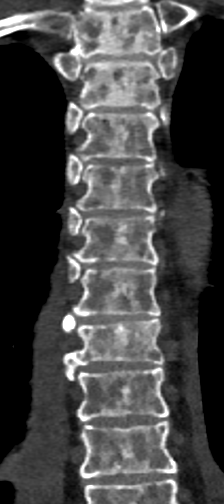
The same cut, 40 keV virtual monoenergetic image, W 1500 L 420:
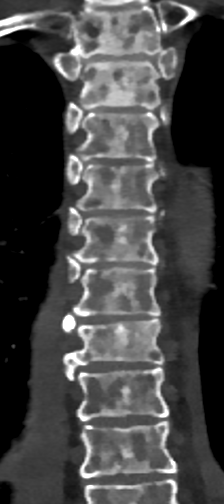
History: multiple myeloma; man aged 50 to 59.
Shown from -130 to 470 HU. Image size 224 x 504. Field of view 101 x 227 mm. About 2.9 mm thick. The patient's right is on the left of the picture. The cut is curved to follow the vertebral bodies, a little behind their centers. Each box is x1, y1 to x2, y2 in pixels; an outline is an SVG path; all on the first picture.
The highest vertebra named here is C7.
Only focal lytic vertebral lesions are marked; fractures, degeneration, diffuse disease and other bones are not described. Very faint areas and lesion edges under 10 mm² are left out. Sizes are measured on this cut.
First image: spine CT, coronal reformat, virtual monoenergetic reconstruction at 80 keV; low-dose technique without contrast.
Vertebrae in view: C7 to T10.
Lesions:
Osteolytic lesion, 8 x 6 mm, at x1=82 y1=21 x2=98 y2=37.
Osteolytic lesion, 6 x 4 mm, at x1=84 y1=41 x2=96 y2=51.
Osteolytic lesion, 7 x 5 mm, at x1=121 y1=36 x2=134 y2=48.
Osteolytic lesion, 12 x 7 mm, seen as 2 separate areas, of which the first was measured, x1=129 y1=16 x2=154 y2=32 and x1=148 y1=41 x2=155 y2=51.
Osteolytic lesion, 7 x 4 mm, seen as 4 separate areas, of which the first was measured, x1=81 y1=68 x2=95 y2=79, x1=136 y1=92 x2=155 y2=101, x1=112 y1=69 x2=121 y2=81 and x1=138 y1=77 x2=149 y2=83.
Osteolytic lesion, 18 x 12 mm, seen as 2 separate areas, of which the first was measured, x1=83 y1=120 x2=113 y2=153 and x1=125 y1=122 x2=151 y2=153.
Osteolytic lesion, 16 x 13 mm, seen as 3 separate areas, of which the first was measured, outline M140 172L144 174L141 188L149 196L151 201L149 205H144L138 199H131L130 195L123 196L120 192L121 188L138 189L135 176Z, x1=100 y1=169 x2=116 y2=185 and x1=87 y1=200 x2=100 y2=207.
Osteolytic lesion, 14 x 10 mm, seen as 3 separate areas, of which the first was measured, x1=89 y1=224 x2=115 y2=248, x1=127 y1=222 x2=150 y2=240 and x1=138 y1=244 x2=146 y2=255.
Osteolytic lesion, 17 x 11 mm, at x1=85 y1=274 x2=113 y2=310.
Osteolytic lesion, 16 x 7 mm, seen as 2 separate areas, of which the first was measured, x1=135 y1=275 x2=151 y2=310 and x1=119 y1=296 x2=130 y2=310.
Osteolytic lesion, 8 x 3 mm, at x1=96 y1=329 x2=112 y2=336.
Osteolytic lesion, 4 x 3 mm, at x1=150 y1=352 x2=159 y2=359.
Osteolytic lesion, 23 x 16 mm, seen as 2 separate areas, of which the first was measured, x1=84 y1=377 x2=123 y2=413 and x1=137 y1=375 x2=153 y2=393.
Osteolytic lesion, 20 x 10 mm, seen as 2 separate areas, of which the first was measured, outline M133 434H141L144 437L146 444L145 448L149 456L163 455L166 458V464L163 467H151L150 463L152 461L148 457L143 460H138L133 450V439L131 437Z and x1=87 y1=456 x2=100 y2=472.
Osteolytic lesion, partly visible, seen as 2 separate areas, x1=137 y1=484 x2=170 y2=503 and x1=92 y1=490 x2=110 y2=503.